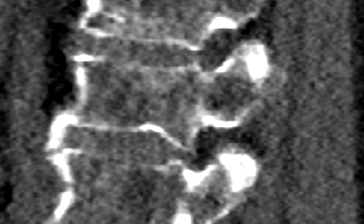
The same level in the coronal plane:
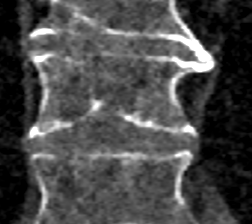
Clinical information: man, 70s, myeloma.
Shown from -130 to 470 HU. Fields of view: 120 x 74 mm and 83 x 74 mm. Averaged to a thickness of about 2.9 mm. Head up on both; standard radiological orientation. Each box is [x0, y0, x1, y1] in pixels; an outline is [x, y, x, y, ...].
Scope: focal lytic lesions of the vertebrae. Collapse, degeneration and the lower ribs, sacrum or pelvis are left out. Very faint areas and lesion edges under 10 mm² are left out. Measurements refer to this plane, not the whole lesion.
Spine CT, one level in sagittal and coronal reformats, conventional reconstruction; unenhanced low-dose dual-energy scan.
The pictures show the thoracic and lumbar spine.
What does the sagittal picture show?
5 x 4 mm osteolytic lesion, at [90, 16, 103, 27]. Osteolytic lesion, 13 x 5 mm, at [109, 105, 147, 119]. 8 x 4 mm osteolytic lesion, at [209, 92, 234, 107]. Partly shown osteolytic lesion, at [120, 181, 154, 223]; about -10 HU inside.
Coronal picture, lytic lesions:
8 x 6 mm osteolytic lesion, at [48, 5, 70, 26]. Osteolytic lesion, 5 x 4 mm, at [107, 14, 121, 27]. 13 x 8 mm osteolytic lesion, at [98, 84, 136, 108]; about 30 HU inside. 8 x 6 mm osteolytic lesion, at [57, 176, 79, 197].